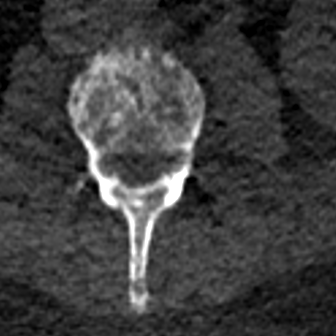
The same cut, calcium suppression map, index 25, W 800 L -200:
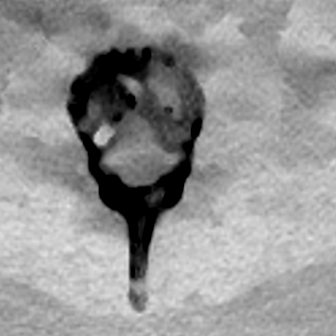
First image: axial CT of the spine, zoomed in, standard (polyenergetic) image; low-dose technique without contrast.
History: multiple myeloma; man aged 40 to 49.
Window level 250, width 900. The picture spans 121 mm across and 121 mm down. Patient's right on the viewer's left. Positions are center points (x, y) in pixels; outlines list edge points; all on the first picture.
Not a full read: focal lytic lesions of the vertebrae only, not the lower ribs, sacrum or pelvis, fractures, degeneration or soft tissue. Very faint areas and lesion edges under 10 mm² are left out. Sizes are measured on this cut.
Region: lumbar spine.
Findings:
10 mm focal lytic lesion, in 2 parts (size of the first), outline (103, 118) (106, 119) (107, 125) (114, 130) (114, 133) (103, 144) (98, 144) (94, 140) (94, 135) (102, 127) and center (94, 111). Focal lytic lesion, 13 mm, outline (165, 86) (171, 86) (172, 92) (182, 102) (180, 115) (175, 120) (173, 119) (175, 108) (165, 106) (156, 91).
Total: two focal lytic lesions. The largest measures 13 mm.